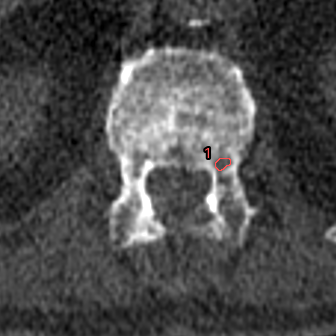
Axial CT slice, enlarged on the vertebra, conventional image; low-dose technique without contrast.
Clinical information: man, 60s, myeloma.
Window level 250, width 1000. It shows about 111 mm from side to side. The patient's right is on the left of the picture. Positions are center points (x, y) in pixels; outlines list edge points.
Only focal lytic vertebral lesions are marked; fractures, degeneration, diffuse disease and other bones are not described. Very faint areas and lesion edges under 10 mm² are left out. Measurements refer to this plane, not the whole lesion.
The slice lies in the thoracic and lumbar spine.
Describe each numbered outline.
1. Osteolytic lesion, 5 x 3 mm, at center (222, 164).